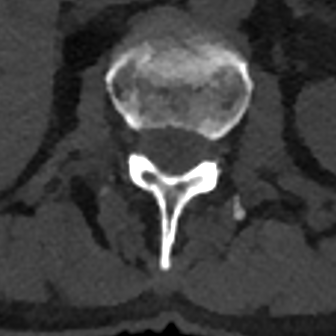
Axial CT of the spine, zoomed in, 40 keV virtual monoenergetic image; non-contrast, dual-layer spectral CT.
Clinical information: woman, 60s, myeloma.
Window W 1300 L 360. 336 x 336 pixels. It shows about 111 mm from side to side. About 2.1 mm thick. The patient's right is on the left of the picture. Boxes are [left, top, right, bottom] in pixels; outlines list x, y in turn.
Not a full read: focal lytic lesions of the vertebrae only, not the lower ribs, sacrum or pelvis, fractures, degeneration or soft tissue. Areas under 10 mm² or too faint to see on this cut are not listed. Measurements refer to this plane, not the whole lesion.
Lumbar spine.
Level: L1.
The vertebra's cross-section is at [106, 48, 253, 268].
Findings:
6 mm focal osteolytic lesion, at [114, 84, 122, 100].
4 mm focal osteolytic lesion, at [157, 87, 168, 97].
7 mm focal osteolytic lesion, at [222, 93, 238, 109].